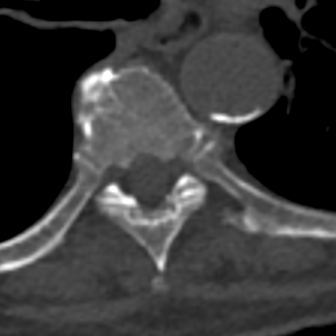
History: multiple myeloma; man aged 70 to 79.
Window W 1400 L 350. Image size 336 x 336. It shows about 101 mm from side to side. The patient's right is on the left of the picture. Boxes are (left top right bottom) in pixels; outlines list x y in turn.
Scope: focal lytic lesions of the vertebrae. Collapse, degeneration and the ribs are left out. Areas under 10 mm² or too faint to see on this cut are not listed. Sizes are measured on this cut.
Spine CT, axial close-up, conventional image; low-dose technique without contrast.
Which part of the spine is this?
Thoracic spine.
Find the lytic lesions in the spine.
No focal lytic lesion is marked on this image.